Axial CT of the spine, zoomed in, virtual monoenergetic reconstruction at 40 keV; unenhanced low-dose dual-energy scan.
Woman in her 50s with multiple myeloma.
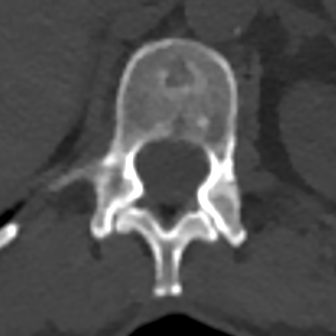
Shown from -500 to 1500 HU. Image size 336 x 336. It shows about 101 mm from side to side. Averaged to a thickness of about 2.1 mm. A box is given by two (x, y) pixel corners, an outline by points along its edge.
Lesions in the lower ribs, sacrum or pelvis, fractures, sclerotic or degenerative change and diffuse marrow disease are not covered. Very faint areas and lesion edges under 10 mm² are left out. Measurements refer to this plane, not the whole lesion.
The slice lies in the thoracic and lumbar spine.
Spine lesions on this image:
9 by 6 mm osteolytic lesion, at (166, 58)-(187, 86).
Summary: one osteolytic lesion.